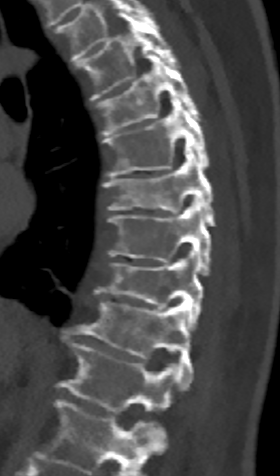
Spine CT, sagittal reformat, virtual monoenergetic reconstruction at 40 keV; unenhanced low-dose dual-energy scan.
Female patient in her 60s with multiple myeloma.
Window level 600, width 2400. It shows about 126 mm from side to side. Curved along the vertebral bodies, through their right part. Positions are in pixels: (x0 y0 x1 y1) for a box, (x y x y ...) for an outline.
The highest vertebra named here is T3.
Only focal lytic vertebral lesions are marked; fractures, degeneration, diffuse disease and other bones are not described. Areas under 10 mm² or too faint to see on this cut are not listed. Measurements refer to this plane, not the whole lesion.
The image shows T3 to L2.
Levels:
T3: (39 0 82 24); T4: (56 0 155 60); T5: (77 16 176 98); T6: (96 54 198 134); T7: (103 99 208 176); T8: (104 147 214 224); T9: (108 199 210 273); T10: (95 252 204 327); T11: (67 302 193 389); T12: (57 342 178 453); L1: (34 401 161 475); L2: (17 459 130 475)
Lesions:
| Label | Size on this cut | Position |
|---|---|---|
| focal osteolytic lesion | 10 mm | (113 107 135 121) |
| focal osteolytic lesion | 7 mm | seen as 2 separate areas, of which the first was measured, (162 178 174 189) and (170 191 178 200) |
| focal osteolytic lesion | 14 mm | outline (167 272 173 272 175 274 174 277 178 279 178 282 171 284 170 291 166 297 159 299 156 294 150 292 158 290 170 280 169 278 164 277) |
| focal osteolytic lesion | 7 mm | (147 322 161 334) |
| focal osteolytic lesion | 7 mm | (53 447 67 458) |